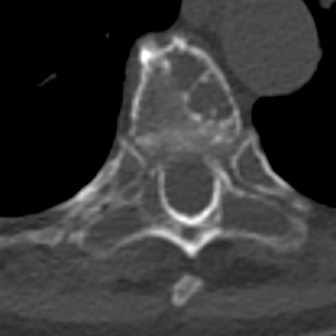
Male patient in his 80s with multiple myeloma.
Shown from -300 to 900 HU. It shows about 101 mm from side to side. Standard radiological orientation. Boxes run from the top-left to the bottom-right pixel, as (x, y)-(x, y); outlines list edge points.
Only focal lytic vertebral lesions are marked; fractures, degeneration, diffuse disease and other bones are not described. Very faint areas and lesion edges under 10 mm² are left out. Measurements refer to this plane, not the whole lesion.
Axial CT slice, enlarged on the vertebra, virtual monoenergetic reconstruction at 80 keV; low-dose technique without contrast.
Thoracic spine.
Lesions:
Lytic lesion, 13 x 10 mm, seen as 2 separate areas, of which the first was measured, (189, 84)-(232, 119) and (168, 51)-(205, 89).
Lytic lesion, 20 x 9 mm, at (223, 198)-(287, 233).